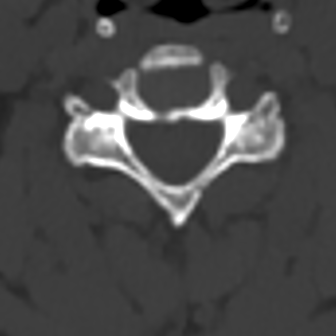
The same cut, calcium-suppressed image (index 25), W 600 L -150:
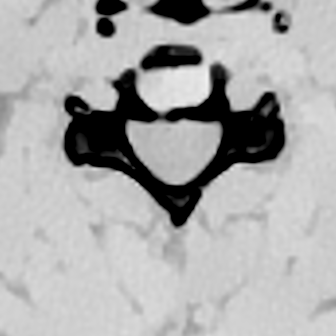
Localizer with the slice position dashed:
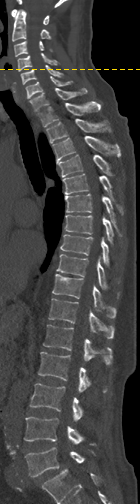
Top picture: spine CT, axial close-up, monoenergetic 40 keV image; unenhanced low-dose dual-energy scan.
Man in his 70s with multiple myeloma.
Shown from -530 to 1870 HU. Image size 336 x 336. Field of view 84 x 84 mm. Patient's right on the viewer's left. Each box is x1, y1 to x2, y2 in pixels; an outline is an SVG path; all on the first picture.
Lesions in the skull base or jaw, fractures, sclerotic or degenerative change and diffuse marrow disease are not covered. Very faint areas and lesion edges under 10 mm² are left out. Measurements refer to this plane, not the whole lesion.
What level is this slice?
Levels in the slice: C4 and C5.
The vertebra's cross-section is at x1=61 y1=65 x2=283 y2=224.
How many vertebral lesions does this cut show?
No focal lytic lesion is marked on this image.